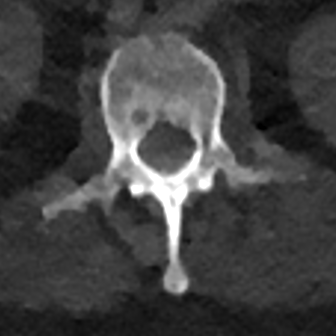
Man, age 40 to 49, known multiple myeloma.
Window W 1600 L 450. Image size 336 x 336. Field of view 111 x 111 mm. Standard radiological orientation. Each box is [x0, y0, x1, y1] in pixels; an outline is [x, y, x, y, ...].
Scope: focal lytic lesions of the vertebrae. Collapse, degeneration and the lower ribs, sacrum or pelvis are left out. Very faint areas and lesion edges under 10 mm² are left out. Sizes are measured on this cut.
Spine CT, axial close-up, virtual monoenergetic reconstruction at 40 keV; non-contrast, dual-layer spectral CT.
The slice lies in the lumbar spine.
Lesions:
Focal osteolytic lesion, 6 mm, at [131, 109, 148, 123].
Focal osteolytic lesion, 7 mm, at [149, 32, 163, 49].